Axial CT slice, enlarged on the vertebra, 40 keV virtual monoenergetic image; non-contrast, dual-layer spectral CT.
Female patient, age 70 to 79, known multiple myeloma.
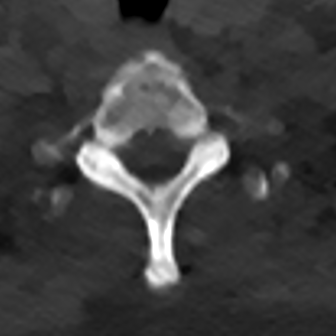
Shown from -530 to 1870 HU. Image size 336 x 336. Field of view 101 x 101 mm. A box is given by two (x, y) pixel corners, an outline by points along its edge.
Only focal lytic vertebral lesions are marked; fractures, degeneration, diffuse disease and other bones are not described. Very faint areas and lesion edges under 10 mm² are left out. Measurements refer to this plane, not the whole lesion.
Region: cervical and thoracic spine.
Levels in the slice: C7 and T1.
Vertebra: (34, 54)-(278, 287).
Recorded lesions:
No focal lytic lesion is marked on this image.